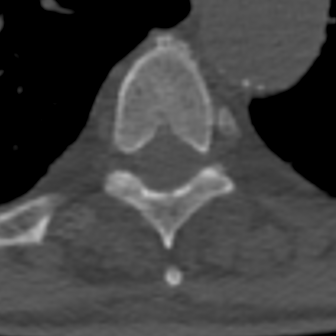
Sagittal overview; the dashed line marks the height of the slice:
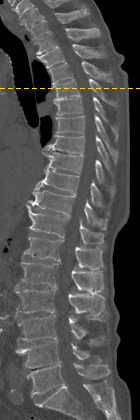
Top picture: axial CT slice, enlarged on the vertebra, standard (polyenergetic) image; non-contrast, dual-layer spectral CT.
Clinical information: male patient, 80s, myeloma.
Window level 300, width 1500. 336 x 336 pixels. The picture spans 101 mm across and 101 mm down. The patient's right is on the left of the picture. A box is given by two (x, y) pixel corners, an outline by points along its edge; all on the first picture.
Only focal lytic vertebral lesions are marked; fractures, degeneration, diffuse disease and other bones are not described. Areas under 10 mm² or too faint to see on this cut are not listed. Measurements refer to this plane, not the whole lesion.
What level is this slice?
This is T4.
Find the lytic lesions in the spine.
No focal lytic lesion is marked on this image.